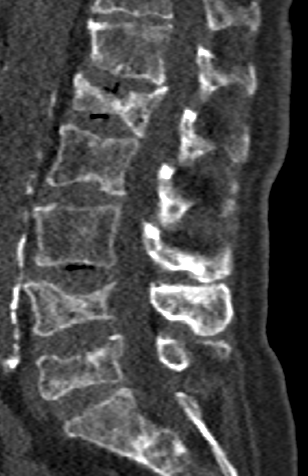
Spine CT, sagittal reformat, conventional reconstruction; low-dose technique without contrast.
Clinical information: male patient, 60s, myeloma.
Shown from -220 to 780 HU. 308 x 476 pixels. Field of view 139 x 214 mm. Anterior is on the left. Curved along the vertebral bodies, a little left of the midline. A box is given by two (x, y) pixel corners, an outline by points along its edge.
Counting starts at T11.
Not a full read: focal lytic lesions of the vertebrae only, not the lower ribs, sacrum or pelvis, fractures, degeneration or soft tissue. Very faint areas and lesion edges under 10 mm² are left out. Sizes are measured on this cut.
Vertebrae in view: T11 to L5.
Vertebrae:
T11: (92, 0)-(260, 32)
T12: (88, 20)-(256, 97)
L1: (73, 72)-(249, 164)
L2: (46, 124)-(232, 228)
L3: (33, 204)-(230, 282)
L4: (25, 281)-(232, 335)
L5: (36, 336)-(228, 399)
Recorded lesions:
Focal lytic lesion, 17 mm, seen as 2 separate areas, of which the first was measured, (44, 221)-(69, 258) and (94, 219)-(108, 253); about 20 HU inside. 7 mm focal lytic lesion, seen as 2 separate areas, of which the first was measured, (60, 312)-(74, 318) and (34, 291)-(43, 301). 22 mm focal lytic lesion, outline (45, 360) (55, 360) (60, 365) (77, 360) (79, 363) (84, 364) (85, 371) (80, 375) (73, 375) (70, 379) (57, 379) (52, 377) (48, 381) (50, 389) (47, 390) (42, 387) (42, 382) (46, 379) (46, 369) (40, 366); about 100 HU inside.
Total: three focal lytic lesions. Largest: 22 mm.